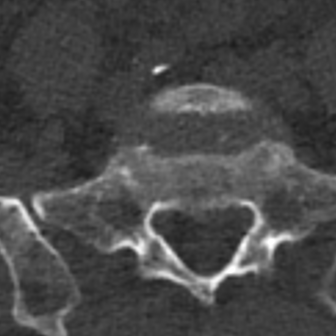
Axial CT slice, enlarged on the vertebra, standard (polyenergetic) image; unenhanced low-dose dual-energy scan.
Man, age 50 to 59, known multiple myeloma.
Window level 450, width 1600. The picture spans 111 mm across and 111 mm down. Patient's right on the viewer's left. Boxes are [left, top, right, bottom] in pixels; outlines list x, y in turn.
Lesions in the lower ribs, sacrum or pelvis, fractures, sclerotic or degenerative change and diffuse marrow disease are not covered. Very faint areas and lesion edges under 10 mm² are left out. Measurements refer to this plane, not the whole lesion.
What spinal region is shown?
Lumbar spine.
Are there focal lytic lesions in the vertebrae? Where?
No focal lytic lesion is marked on this image.